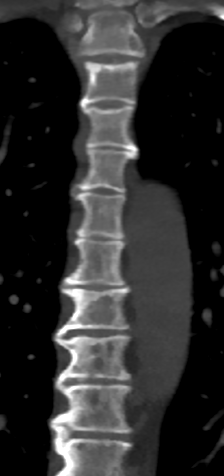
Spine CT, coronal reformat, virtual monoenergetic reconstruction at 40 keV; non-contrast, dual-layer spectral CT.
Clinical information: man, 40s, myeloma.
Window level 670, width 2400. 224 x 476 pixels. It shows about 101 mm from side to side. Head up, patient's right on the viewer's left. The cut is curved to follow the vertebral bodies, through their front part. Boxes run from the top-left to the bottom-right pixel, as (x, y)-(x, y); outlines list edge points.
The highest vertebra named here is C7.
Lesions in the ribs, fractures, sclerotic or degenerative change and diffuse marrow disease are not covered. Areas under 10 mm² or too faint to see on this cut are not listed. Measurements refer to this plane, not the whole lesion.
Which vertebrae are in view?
The image shows C7 to T10.
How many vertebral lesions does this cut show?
Five osteolytic lesions.
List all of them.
- Osteolytic lesion, 8 mm, at (88, 245)-(99, 263).
- Osteolytic lesion, 4 mm, at (90, 346)-(99, 352).
- Osteolytic lesion, 6 mm, at (95, 358)-(102, 369).
- Osteolytic lesion, 5 mm, at (107, 342)-(113, 352).
- Osteolytic lesion, 6 mm, at (88, 391)-(98, 404).